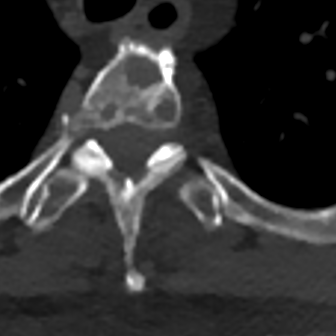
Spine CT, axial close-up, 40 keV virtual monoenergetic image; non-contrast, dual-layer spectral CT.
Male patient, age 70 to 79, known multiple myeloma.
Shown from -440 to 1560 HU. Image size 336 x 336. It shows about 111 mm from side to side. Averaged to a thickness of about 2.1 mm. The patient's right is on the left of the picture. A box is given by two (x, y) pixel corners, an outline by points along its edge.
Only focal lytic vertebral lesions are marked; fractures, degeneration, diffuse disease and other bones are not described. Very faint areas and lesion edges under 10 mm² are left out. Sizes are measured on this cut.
The slice lies in the thoracic spine.
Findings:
6 x 5 mm focal lytic lesion, at (100, 104)-(116, 120). Focal lytic lesion, 13 x 10 mm, outline (131, 57) (143, 57) (152, 63) (158, 69) (161, 79) (143, 88) (131, 85) (124, 72) (124, 64). Focal lytic lesion, 8 x 6 mm, outline (164, 101) (173, 102) (172, 121) (164, 121) (157, 117) (155, 107).
Summary: three focal lytic lesions. The largest measures 13 x 10 mm.